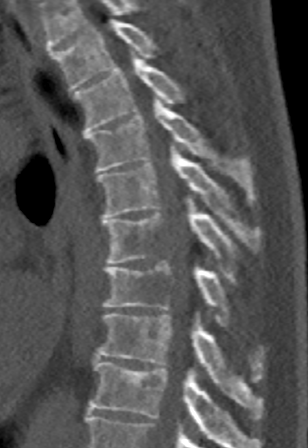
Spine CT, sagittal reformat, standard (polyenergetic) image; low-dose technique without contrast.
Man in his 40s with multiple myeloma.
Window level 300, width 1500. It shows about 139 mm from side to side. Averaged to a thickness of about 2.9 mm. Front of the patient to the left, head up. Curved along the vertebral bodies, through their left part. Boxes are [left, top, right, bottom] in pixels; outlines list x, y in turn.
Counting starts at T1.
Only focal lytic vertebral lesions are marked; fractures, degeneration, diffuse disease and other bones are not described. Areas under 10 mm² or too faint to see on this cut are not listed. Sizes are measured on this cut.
Vertebrae in view: T1 to T10.
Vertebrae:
T1: [38, 0, 136, 47]
T2: [49, 20, 154, 88]
T3: [73, 57, 184, 132]
T4: [88, 100, 254, 203]
T5: [99, 147, 259, 247]
T6: [103, 199, 236, 279]
T7: [103, 261, 263, 379]
T8: [96, 313, 263, 418]
T9: [88, 363, 260, 447]
T10: [86, 417, 202, 447]
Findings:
[{"label": "focal osteolytic lesion", "size": "8 mm", "location": "[66, 56, 84, 66]"},
{"label": "focal osteolytic lesion", "size": "6 mm", "location": "[112, 139, 119, 149]"},
{"label": "focal osteolytic lesion", "size": "8 mm", "location": "[126, 178, 139, 194]"},
{"label": "focal osteolytic lesion", "size": "17 mm", "location": "seen as 2 separate areas, of which the first was measured, [144, 224, 167, 256] and [125, 227, 139, 251]"},
{"label": "focal osteolytic lesion", "size": "17 mm", "location": "[136, 273, 169, 303]"},
{"label": "focal osteolytic lesion", "size": "5 mm", "location": "[149, 327, 156, 338]"},
{"label": "focal osteolytic lesion", "size": "8 mm", "location": "[142, 375, 158, 386]"},
{"label": "focal osteolytic lesion", "size": "partly visible", "location": "[146, 427, 156, 447]"}]